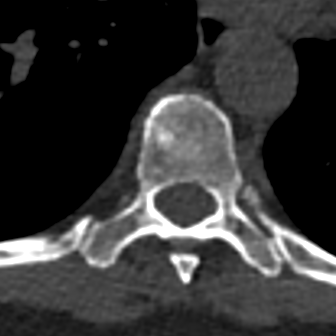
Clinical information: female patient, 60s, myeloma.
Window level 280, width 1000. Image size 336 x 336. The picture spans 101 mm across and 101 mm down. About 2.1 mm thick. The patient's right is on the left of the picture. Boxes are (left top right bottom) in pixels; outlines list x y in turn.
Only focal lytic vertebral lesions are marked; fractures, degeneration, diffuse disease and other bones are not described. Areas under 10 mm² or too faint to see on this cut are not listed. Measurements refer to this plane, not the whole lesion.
Transverse CT image centered on the spine, conventional image; low-dose, no contrast.
Region: thoracic spine.
The slice cuts parts of T8 and T9.
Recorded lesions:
No focal lytic lesion is marked on this image.